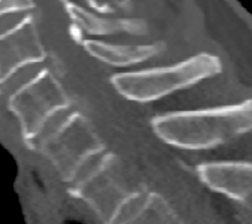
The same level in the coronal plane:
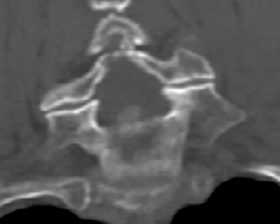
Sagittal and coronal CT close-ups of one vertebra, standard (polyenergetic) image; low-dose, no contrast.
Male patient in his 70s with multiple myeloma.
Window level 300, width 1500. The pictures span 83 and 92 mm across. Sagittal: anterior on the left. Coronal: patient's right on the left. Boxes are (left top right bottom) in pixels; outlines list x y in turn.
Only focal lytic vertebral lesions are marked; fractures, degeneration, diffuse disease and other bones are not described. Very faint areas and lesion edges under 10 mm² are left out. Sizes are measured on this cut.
Cervical and thoracic spine.
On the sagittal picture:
- Focal lytic lesion, 7 by 5 mm, at (19 29 34 50).
- Focal lytic lesion, 8 by 5 mm, at (41 80 57 101).
- Focal lytic lesion, 10 by 8 mm, at (64 124 92 150).
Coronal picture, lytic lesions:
Focal lytic lesion, 12 by 7 mm, at (121 134 151 159).
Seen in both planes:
The lesion at (64 124 92 150) (sagittal) is the one at (121 134 151 159) (coronal).